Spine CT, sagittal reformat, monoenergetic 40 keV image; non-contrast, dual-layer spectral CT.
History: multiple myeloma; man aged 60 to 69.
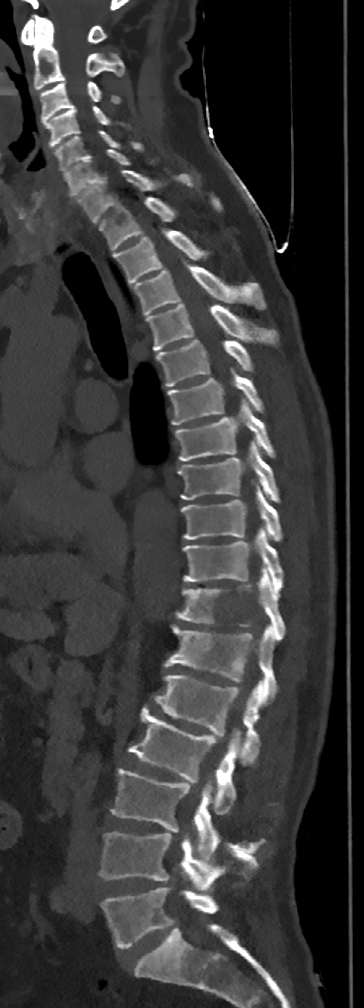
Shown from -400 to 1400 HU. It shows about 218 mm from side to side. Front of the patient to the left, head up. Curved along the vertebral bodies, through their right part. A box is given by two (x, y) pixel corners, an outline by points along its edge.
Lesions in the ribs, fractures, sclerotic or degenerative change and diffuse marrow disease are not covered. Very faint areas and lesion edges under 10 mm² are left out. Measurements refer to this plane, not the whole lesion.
The image shows C1 to L5.
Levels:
C1: (21, 16)-(106, 44)
C2: (34, 17)-(124, 89)
C3: (40, 82)-(120, 122)
C4: (45, 106)-(109, 146)
C5: (55, 131)-(142, 170)
C6: (65, 149)-(129, 196)
C7: (78, 170)-(192, 221)
T1: (99, 196)-(220, 249)
T2: (114, 230)-(202, 282)
T3: (134, 267)-(265, 314)
T4: (146, 305)-(277, 349)
T5: (157, 340)-(252, 385)
T6: (169, 372)-(264, 423)
T7: (175, 405)-(275, 460)
T8: (179, 442)-(278, 501)
T9: (180, 489)-(282, 540)
T10: (183, 530)-(282, 592)
T11: (177, 570)-(285, 640)
T12: (164, 626)-(277, 703)
L1: (154, 675)-(261, 764)
L2: (129, 708)-(239, 813)
L3: (110, 768)-(252, 858)
L4: (99, 832)-(256, 890)
L5: (101, 888)-(217, 947)
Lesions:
11 x 8 mm osteolytic lesion, at (40, 59)-(52, 76). 9 x 6 mm osteolytic lesion, at (111, 212)-(125, 224). 6 x 3 mm osteolytic lesion, at (173, 313)-(179, 321). 26 x 21 mm osteolytic lesion, outline (232, 589) (236, 589) (238, 595) (241, 597) (244, 592) (241, 598) (243, 600) (243, 611) (247, 617) (246, 621) (243, 623) (215, 621) (213, 615) (213, 606) (215, 604) (208, 601) (223, 592) (228, 593).
Summary: four osteolytic lesions. Largest: 26 x 21 mm.